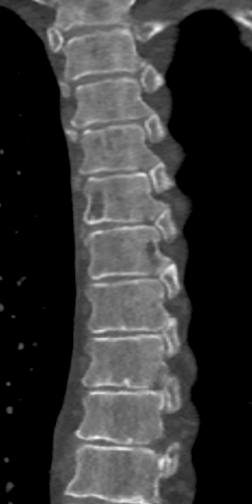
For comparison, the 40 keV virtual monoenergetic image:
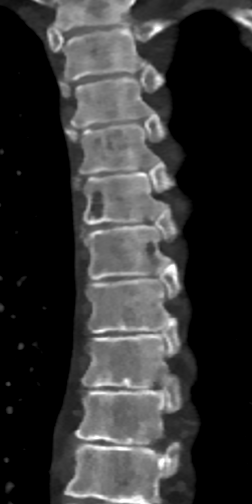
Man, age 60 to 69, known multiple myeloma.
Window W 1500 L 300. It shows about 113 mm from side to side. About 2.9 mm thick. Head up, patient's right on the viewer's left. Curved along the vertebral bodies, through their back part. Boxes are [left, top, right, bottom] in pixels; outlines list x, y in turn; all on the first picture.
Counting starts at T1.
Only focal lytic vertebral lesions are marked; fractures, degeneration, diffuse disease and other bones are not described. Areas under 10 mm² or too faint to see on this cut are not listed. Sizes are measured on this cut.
First image: spine CT, coronal reformat, conventional reconstruction; low-dose technique without contrast.
Levels shown: T1 to T10.
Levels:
T1: [54, 0, 135, 30]
T2: [64, 28, 144, 80]
T3: [71, 77, 150, 127]
T4: [79, 124, 156, 173]
T5: [82, 173, 161, 224]
T6: [84, 225, 167, 279]
T7: [86, 279, 169, 331]
T8: [82, 335, 167, 387]
T9: [75, 390, 163, 442]
T10: [64, 444, 163, 503]
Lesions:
- 12 x 6 mm lytic lesion, at [88, 191, 102, 216].
- 7 x 4 mm lytic lesion, at [145, 242, 154, 256].